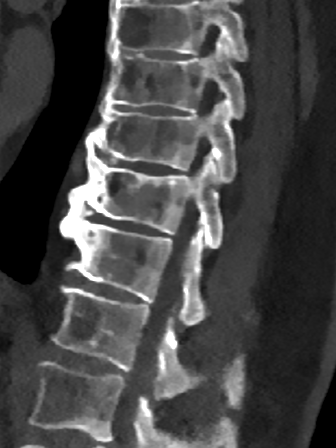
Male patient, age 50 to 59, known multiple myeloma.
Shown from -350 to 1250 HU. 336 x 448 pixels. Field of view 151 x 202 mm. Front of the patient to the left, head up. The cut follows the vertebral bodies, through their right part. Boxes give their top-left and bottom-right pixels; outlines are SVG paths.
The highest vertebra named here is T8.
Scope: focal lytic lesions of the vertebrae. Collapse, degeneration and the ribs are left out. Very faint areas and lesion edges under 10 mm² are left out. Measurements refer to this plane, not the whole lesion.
Spine CT, sagittal reformat, 40 keV virtual monoenergetic image; low-dose technique without contrast.
Levels shown: T8 to L2.
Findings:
Focal osteolytic lesion, 18 by 15 mm, outline M127 9H139L148 16L154 15V20L148 25L150 38L147 43L129 46L121 37L120 24Z. 5 by 3 mm focal osteolytic lesion, at x1=192 y1=22 x2=202 y2=29. 13 by 8 mm focal osteolytic lesion, seen as 2 separate areas, of which the first was measured, outline M131 62L135 64L141 76L135 81L132 91H129L118 84L123 73L126 71L125 67Z and x1=145 y1=74 x2=158 y2=98. 5 by 4 mm focal osteolytic lesion, at x1=190 y1=77 x2=198 y2=87. Focal osteolytic lesion, 11 by 6 mm, at x1=116 y1=120 x2=135 y2=143. 16 by 10 mm focal osteolytic lesion, outline M159 121L168 124L167 130H175L176 136L171 143H165L157 154L153 155L151 149L155 142L157 123Z. 11 by 6 mm focal osteolytic lesion, at x1=110 y1=173 x2=123 y2=195. 7 by 4 mm focal osteolytic lesion, at x1=136 y1=249 x2=145 y2=261. Focal osteolytic lesion, 20 by 13 mm, outline M78 297L89 298L91 304L95 306L100 313V319L94 328L95 331L88 338L82 340H78L71 334V318L73 316H83L86 313V310L80 306L81 302Z.
Summary: nine focal osteolytic lesions.